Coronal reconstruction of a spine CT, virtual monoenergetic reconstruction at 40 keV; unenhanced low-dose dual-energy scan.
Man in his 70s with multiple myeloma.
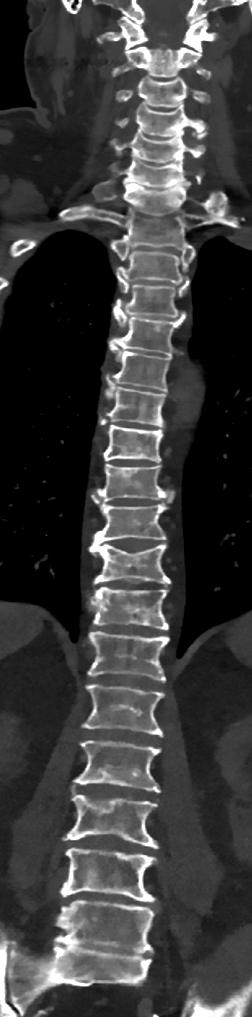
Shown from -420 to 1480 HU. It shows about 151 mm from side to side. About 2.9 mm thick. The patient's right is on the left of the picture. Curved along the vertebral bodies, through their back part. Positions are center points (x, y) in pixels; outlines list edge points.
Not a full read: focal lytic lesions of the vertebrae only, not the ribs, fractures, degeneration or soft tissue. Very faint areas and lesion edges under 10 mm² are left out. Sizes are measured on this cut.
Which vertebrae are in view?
Vertebrae in view: C1 to L5.
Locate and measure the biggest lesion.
16 x 10 mm focal osteolytic lesion, outline (123, 862) (127, 862) (134, 870) (136, 878) (138, 880) (136, 884) (130, 886) (122, 884) (123, 875) (119, 869) (119, 864).
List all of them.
14 x 4 mm focal osteolytic lesion, at center (158, 147).
4 x 3 mm focal osteolytic lesion, at center (174, 223).
14 x 8 mm focal osteolytic lesion, at center (85, 820).
16 x 10 mm focal osteolytic lesion, outline (123, 862) (127, 862) (134, 870) (136, 878) (138, 880) (136, 884) (130, 886) (122, 884) (123, 875) (119, 869) (119, 864).